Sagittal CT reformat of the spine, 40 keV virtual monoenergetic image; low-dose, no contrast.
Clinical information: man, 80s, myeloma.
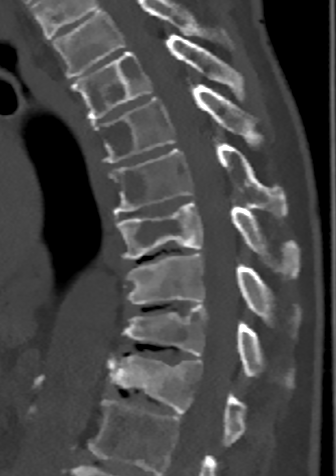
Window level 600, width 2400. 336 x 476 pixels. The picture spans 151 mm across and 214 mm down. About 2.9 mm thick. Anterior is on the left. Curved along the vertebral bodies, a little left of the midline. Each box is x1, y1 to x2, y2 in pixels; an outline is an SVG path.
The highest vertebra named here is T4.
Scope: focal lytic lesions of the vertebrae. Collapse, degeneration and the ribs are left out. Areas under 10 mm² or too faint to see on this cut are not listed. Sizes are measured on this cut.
Vertebrae in view: T4 to L2.
Spine lesions on this image:
18 x 13 mm osteolytic lesion, outline M88 82L100 84L104 96H107L110 93L108 90L114 84H119L124 94L120 99L114 101L108 99L104 103V109L99 111L96 110L91 103V98L86 89V84Z. Osteolytic lesion, 11 x 7 mm, at x1=121 y1=57 x2=139 y2=78. Osteolytic lesion, 17 x 12 mm, outline M120 121H123L129 129L131 135V149L124 154L115 156L113 146L104 138L101 129L102 127H109Z. 11 x 4 mm osteolytic lesion, at x1=154 y1=105 x2=167 y2=126. 15 x 12 mm osteolytic lesion, outline M126 171H132L141 175L145 187L142 199L130 201L125 196V192L119 187V178L122 177Z. 6 x 4 mm osteolytic lesion, at x1=177 y1=162 x2=185 y2=174. 22 x 11 mm osteolytic lesion, outline M164 220H178L181 231L179 233L162 235L148 244L136 241V233L144 221L159 222Z. 5 x 3 mm osteolytic lesion, at x1=110 y1=434 x2=116 y2=444.
Summary: eight osteolytic lesions. The largest measures 22 x 11 mm.